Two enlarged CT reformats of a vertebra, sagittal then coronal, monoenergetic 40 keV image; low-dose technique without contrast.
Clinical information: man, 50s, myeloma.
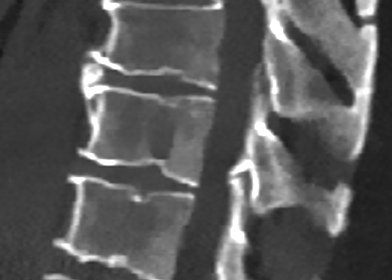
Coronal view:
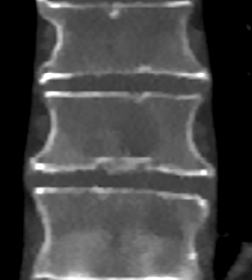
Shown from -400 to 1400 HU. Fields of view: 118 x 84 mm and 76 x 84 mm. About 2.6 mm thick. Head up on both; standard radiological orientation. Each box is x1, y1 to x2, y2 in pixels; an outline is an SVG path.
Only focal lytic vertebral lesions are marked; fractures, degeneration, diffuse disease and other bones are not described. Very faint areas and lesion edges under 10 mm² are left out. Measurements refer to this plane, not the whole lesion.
Thoracic spine.
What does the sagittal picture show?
- 10 mm focal lytic lesion, at x1=153 y1=128 x2=172 y2=158.
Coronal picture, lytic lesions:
- 10 mm focal lytic lesion, at x1=121 y1=128 x2=150 y2=156.
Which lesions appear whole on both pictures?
Sagittal x1=153 y1=128 x2=172 y2=158 matches coronal x1=121 y1=128 x2=150 y2=156; AP 6 mm, transverse 9 mm, craniocaudal 9 mm.